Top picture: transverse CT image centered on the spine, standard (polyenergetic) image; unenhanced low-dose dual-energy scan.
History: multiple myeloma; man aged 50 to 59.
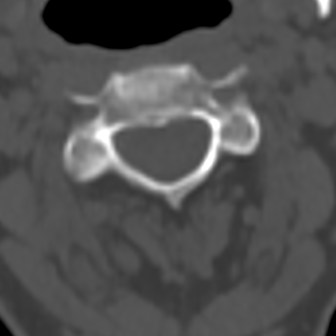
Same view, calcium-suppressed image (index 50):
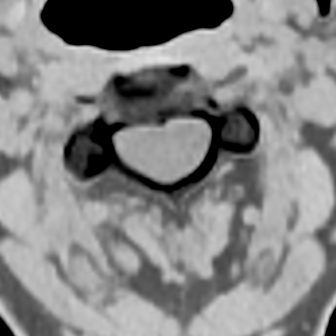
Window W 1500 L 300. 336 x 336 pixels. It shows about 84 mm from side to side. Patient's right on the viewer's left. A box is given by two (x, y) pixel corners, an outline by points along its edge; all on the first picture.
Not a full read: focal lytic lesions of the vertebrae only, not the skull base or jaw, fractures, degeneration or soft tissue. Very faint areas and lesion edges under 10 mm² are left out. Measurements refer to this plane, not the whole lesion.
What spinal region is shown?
The slice lies in the cervical spine.
The vertebra's cross-section is at (64, 65)-(258, 207).
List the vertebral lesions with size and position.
No focal lytic lesion is marked on this image.